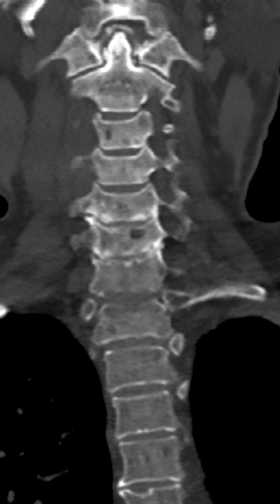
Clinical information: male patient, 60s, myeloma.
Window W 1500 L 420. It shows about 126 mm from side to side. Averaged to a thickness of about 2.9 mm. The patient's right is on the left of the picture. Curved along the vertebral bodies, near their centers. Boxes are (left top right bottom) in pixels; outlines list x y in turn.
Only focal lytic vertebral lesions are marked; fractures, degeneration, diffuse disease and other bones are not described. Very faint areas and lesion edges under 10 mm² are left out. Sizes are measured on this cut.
Coronal CT reformat of the spine, conventional image; low-dose technique without contrast.
Vertebrae in view: C1 to T5.
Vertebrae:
C1: (39 28 200 77)
C2: (71 32 181 110)
C3: (92 111 174 149)
C4: (73 141 179 184)
C5: (69 180 187 222)
C6: (71 216 192 257)
C7: (88 248 182 295)
T1: (93 299 172 344)
T2: (104 346 178 391)
T3: (112 391 179 438)
T4: (117 436 183 485)
T5: (119 485 184 503)
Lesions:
[{"label": "focal lytic lesion", "size": "0.6 x 0.4 cm", "location": "(130 230 142 238)"}]